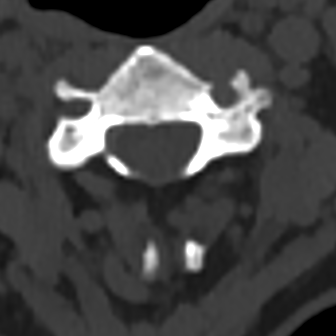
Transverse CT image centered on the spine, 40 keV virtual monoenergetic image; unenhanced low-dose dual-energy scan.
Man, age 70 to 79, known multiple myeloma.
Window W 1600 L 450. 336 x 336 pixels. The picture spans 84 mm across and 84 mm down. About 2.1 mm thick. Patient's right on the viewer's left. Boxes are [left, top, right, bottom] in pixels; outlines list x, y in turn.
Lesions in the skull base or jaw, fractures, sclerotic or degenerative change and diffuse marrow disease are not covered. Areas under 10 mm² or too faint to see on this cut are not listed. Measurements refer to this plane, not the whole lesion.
The slice lies in the cervical spine.
The slice cuts parts of C2 and C3.
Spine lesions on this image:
No lytic lesion was outlined on this cut.